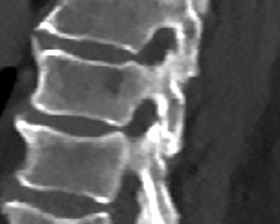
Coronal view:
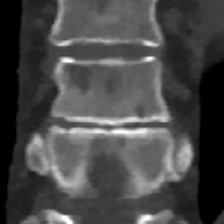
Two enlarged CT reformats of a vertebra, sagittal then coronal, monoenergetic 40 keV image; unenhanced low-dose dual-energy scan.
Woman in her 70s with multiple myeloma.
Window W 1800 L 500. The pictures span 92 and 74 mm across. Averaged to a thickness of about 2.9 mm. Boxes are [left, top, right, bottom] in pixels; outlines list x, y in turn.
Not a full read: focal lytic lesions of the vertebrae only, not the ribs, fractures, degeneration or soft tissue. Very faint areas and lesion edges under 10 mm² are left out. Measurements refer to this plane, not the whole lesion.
The pictures show the thoracic spine.
Centered on T10. Neighbors in view: T9, T11 and T12.
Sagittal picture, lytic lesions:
Focal lytic lesion, 8 mm, at [105, 70, 122, 92].
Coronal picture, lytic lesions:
Focal lytic lesion, partly visible, at [96, 0, 110, 13]. 10 mm focal lytic lesion, at [67, 65, 89, 89]. 8 mm focal lytic lesion, at [105, 71, 119, 93].
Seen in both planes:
Sagittal [105, 70, 122, 92] matches coronal [67, 65, 89, 89]; AP 6 mm, transverse 7 mm, craniocaudal 8 mm.